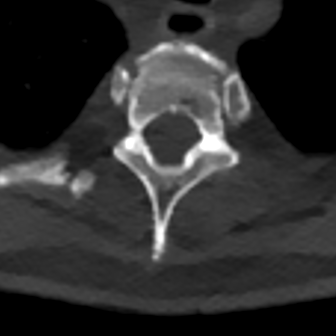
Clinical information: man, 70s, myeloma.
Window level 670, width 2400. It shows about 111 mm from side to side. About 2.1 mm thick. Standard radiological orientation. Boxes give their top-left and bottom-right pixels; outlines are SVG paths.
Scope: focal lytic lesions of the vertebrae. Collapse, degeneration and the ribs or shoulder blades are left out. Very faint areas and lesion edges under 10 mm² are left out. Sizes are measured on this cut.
Axial CT slice, enlarged on the vertebra, 40 keV virtual monoenergetic image; non-contrast, dual-layer spectral CT.
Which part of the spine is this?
The slice lies in the thoracic spine.
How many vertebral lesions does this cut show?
One focal lytic lesion.
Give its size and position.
8 x 5 mm focal lytic lesion, at x1=179 y1=99 x2=199 y2=115.